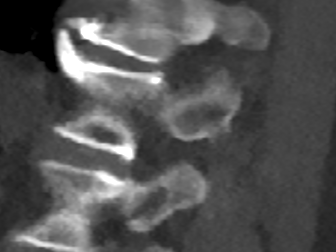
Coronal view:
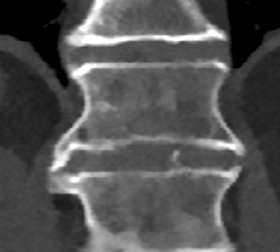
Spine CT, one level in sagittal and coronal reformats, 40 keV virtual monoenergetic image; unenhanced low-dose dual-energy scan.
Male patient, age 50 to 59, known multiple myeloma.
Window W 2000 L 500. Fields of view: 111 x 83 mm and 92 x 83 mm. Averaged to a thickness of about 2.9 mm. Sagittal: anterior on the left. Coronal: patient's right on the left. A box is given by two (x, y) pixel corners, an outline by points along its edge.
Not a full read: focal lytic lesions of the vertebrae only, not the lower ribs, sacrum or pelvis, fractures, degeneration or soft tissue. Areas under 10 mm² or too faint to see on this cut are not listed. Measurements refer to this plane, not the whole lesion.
Region: thoracic and lumbar spine.
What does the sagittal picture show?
- Focal osteolytic lesion, 10 by 5 mm, at (93, 127)-(119, 144).
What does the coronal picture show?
- Focal osteolytic lesion, 5 by 3 mm, at (79, 128)-(87, 142).
- Focal osteolytic lesion, 6 by 4 mm, at (109, 82)-(122, 100).
- Focal osteolytic lesion, 9 by 6 mm, seen as 2 separate areas, of which the first was measured, (184, 117)-(209, 136) and (179, 101)-(193, 110).
- Focal osteolytic lesion, 10 by 5 mm, outline (109, 205) (119, 213) (125, 224) (125, 228) (117, 233) (112, 231) (108, 225) (110, 221) (116, 219) (115, 216) (105, 211).
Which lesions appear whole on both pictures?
The lesion at (93, 127)-(119, 144) (sagittal) is the one at (79, 128)-(87, 142) (coronal): 9 mm front to back, 3 mm side to side, 6 mm tall.